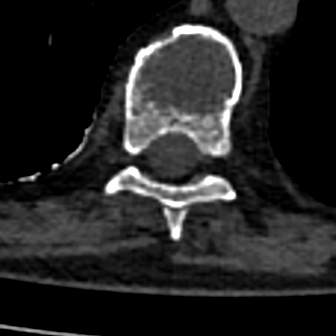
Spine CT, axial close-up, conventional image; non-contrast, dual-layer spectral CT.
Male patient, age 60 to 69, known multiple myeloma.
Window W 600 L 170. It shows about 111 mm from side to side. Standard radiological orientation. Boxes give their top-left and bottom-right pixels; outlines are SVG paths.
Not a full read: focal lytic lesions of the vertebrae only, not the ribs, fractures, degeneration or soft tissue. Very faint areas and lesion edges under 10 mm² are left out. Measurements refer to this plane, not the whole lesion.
Thoracic spine.
The vertebra's cross-section is at x1=106 y1=27 x2=240 y2=211.
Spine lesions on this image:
Focal lytic lesion, 34 mm, outline M181 36L220 43L234 66L232 94L224 96L223 104L213 112L201 115L170 103L159 108L152 100L144 101L146 84H135L144 64Z; attenuation near 20 HU.